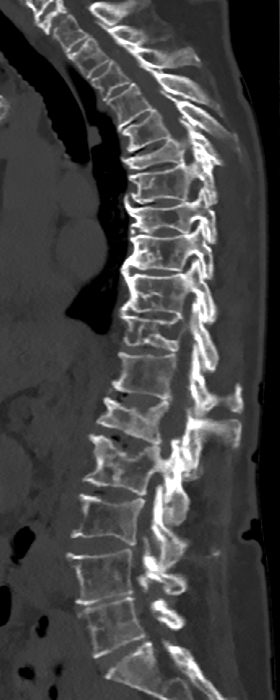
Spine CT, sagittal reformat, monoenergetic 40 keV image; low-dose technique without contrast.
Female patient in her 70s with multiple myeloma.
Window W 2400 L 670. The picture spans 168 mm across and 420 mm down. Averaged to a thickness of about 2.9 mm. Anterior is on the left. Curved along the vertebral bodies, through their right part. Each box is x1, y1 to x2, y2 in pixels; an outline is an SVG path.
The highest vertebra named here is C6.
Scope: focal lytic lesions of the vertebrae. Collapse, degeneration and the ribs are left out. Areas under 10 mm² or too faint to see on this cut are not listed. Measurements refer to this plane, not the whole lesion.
Vertebrae in view: C6 to L5.
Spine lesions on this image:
Partly shown osteolytic lesion, at x1=33 y1=0 x2=41 y2=8.
10 mm osteolytic lesion, at x1=68 y1=21 x2=78 y2=34.
8 mm osteolytic lesion, at x1=82 y1=58 x2=95 y2=69.
14 mm osteolytic lesion, at x1=101 y1=74 x2=118 y2=93.
9 mm osteolytic lesion, at x1=122 y1=97 x2=129 y2=111.
11 mm osteolytic lesion, at x1=137 y1=126 x2=151 y2=143.
14 mm osteolytic lesion, at x1=155 y1=174 x2=175 y2=190.
14 mm osteolytic lesion, at x1=158 y1=210 x2=178 y2=223.
19 mm osteolytic lesion, in 2 parts (size of the first), x1=157 y1=241 x2=179 y2=265 and x1=150 y1=247 x2=156 y2=253.
23 mm osteolytic lesion, in 2 parts (size of the first), outline M141 280H144L146 281L148 285L151 288L156 281H162L163 283H165L167 281H170L172 283V288L173 289L170 292V294L169 295V299L170 301L167 305V307H165L162 303V301L164 297L163 296V288L164 287L162 286L160 288H159L157 290V291L154 287L152 288H149L146 290V293H144L139 289V285H141L142 284Z and x1=139 y1=295 x2=159 y2=309.
13 mm osteolytic lesion, in 2 parts (size of the first), x1=129 y1=322 x2=139 y2=342 and x1=142 y1=325 x2=149 y2=336.
16 mm osteolytic lesion, in 2 parts (size of the first), x1=131 y1=360 x2=144 y2=386 and x1=150 y1=365 x2=155 y2=373.
8 mm osteolytic lesion, at x1=144 y1=379 x2=154 y2=387.
8 mm osteolytic lesion, at x1=119 y1=411 x2=129 y2=421.
21 mm osteolytic lesion, in 2 parts (size of the first), outline M143 456H146L152 461V467L140 478L139 483L136 486L132 481L129 482L126 476L121 477V475L126 471L124 469L126 465L138 462Z and x1=103 y1=467 x2=113 y2=482.
20 mm osteolytic lesion, in 2 parts (size of the first), x1=82 y1=502 x2=110 y2=534 and x1=116 y1=527 x2=123 y2=534.
18 mm osteolytic lesion, in 3 parts (size of the first), x1=82 y1=559 x2=103 y2=587, x1=111 y1=560 x2=128 y2=582 and x1=108 y1=584 x2=115 y2=590.
22 mm osteolytic lesion, outline M94 612L98 614V620L103 624V626L100 629L102 631L106 630V636L108 641L107 646L98 645L96 633L100 629L93 624L89 619H86L90 614Z.
9 mm osteolytic lesion, at x1=108 y1=608 x2=114 y2=621.